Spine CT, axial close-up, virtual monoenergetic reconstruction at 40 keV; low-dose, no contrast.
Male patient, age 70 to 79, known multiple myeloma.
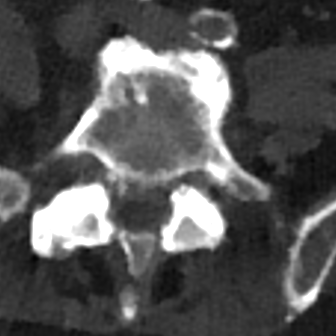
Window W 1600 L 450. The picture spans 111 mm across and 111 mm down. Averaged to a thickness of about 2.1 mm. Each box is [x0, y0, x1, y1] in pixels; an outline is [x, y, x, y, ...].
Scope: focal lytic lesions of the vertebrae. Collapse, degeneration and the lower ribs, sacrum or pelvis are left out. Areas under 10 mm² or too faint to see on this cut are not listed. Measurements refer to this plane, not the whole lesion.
Lumbar spine.
The slice passes through L5.
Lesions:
No lytic lesion was outlined on this cut.